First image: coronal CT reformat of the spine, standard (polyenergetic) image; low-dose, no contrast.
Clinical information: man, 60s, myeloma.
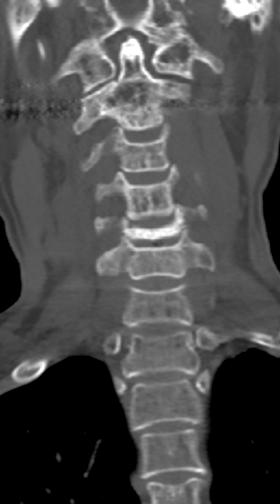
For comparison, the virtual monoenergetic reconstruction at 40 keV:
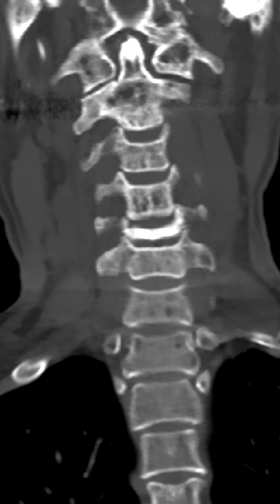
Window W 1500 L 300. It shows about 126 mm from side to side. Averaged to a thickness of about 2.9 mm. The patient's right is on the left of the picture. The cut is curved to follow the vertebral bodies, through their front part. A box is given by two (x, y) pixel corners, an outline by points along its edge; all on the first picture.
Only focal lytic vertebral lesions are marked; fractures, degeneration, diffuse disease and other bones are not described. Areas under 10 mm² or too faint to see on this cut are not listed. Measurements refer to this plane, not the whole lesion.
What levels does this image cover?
Levels shown: C1 to T4.
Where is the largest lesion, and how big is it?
10 by 6 mm focal osteolytic lesion, at (116, 86)-(135, 99).
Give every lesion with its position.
10 by 6 mm focal osteolytic lesion, at (116, 86)-(135, 99).
5 by 3 mm focal osteolytic lesion, at (140, 95)-(146, 104).
6 by 4 mm focal osteolytic lesion, at (153, 191)-(161, 204).